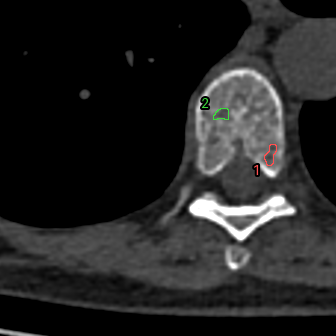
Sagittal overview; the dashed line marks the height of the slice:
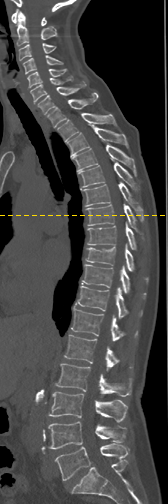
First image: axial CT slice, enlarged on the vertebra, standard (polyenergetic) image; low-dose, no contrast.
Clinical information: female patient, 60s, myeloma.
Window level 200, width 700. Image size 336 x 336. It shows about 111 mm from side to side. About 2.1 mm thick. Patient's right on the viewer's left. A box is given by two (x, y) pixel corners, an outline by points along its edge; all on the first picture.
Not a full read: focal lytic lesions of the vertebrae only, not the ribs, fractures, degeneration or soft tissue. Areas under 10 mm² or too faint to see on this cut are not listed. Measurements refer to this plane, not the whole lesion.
The slice cuts parts of T6 and T7.
The vertebra's cross-section is at (190, 67)-(294, 238).
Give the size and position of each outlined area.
1. 7 by 3 mm focal osteolytic lesion, at (265, 145)-(275, 164).
2. Focal osteolytic lesion, 5 by 3 mm, at (214, 109)-(227, 118).